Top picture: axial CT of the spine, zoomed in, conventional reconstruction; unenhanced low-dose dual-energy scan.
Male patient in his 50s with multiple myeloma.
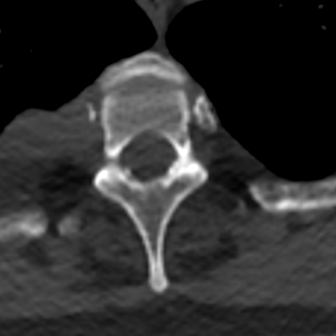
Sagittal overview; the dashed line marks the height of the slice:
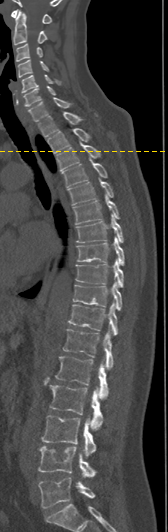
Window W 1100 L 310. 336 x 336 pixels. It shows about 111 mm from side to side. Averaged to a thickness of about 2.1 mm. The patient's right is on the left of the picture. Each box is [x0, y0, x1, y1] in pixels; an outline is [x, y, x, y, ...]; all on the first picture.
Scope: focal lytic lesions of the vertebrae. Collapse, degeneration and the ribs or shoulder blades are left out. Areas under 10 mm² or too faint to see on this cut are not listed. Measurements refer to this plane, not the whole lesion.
Levels in the slice: T2 and T3.
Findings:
No lytic lesion was outlined on this cut.